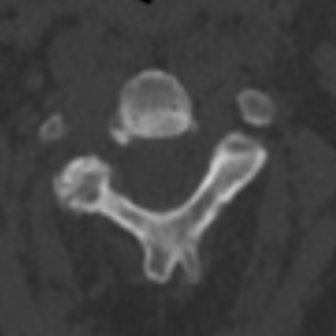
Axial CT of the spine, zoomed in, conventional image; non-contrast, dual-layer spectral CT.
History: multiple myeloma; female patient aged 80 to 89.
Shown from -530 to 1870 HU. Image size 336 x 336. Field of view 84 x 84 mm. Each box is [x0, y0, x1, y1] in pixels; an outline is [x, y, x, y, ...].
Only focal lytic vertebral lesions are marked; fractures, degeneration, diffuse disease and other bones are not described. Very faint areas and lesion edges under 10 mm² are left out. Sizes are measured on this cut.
Levels in the slice: C2 and C3.
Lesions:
No lytic lesion is recorded on this cut.